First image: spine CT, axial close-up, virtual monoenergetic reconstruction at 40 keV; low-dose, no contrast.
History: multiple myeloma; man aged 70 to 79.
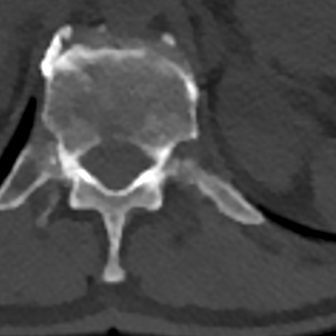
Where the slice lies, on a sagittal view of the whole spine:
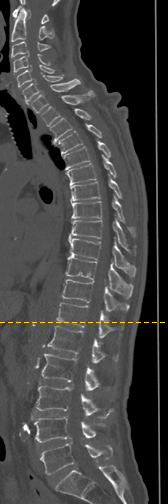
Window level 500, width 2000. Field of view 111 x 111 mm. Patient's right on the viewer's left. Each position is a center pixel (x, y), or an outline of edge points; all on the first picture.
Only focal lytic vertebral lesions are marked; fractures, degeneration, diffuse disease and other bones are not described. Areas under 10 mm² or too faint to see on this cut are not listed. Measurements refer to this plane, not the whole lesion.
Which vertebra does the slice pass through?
This is T12.
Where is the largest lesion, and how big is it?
No lytic lesion was outlined on this cut.